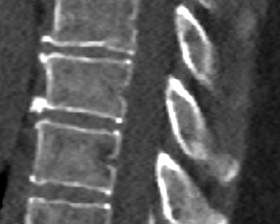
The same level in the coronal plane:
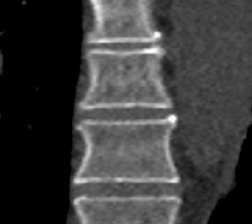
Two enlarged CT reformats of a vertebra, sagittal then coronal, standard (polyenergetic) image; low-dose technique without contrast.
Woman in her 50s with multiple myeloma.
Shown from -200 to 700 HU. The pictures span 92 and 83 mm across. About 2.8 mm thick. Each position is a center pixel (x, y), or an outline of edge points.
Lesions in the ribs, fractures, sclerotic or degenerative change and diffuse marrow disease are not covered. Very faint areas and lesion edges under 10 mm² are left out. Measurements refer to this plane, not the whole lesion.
Region: thoracic spine.
The pictures are centered on T9. Neighbors in view: T8, T10 and T11.
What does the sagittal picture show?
- Partly shown focal osteolytic lesion, at center (39, 216).
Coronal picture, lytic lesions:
No focal lytic lesion is marked on this image.